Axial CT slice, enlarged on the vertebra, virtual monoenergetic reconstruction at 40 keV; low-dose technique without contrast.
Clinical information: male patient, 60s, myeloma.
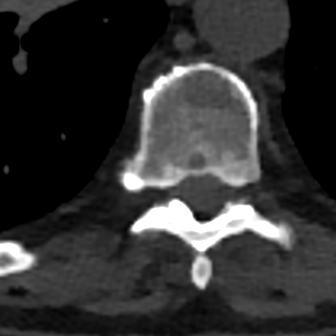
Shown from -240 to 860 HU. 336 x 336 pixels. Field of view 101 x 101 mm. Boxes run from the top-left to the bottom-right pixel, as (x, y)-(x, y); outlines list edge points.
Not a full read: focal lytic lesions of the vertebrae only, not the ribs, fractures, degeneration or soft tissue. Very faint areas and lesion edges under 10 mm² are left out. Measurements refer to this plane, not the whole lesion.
Thoracic spine.
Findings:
[{"label": "lytic lesion", "size": "5 x 5 mm", "location": "(189, 154)-(204, 169)"}]